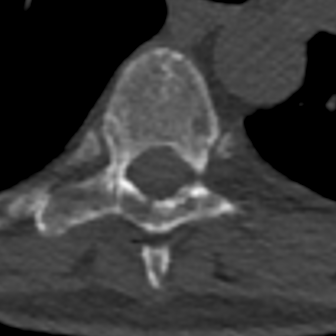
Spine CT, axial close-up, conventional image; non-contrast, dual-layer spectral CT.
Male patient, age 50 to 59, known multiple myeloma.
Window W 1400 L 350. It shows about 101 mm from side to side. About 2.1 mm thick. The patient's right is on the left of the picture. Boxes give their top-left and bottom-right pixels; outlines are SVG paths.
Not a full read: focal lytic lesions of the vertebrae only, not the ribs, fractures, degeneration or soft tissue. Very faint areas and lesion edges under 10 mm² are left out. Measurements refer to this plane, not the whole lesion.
The slice lies in the thoracic spine.
Levels in the slice: T6 and T7.
The vertebra's cross-section is at x1=35 y1=48 x2=238 y2=236.
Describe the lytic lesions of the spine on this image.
| Label | Size on this cut | Position |
|---|---|---|
| lytic lesion | 0.6 x 0.3 cm | x1=129 y1=201 x2=148 y2=213 |
| lytic lesion | 0.8 x 0.5 cm | x1=191 y1=111 x2=209 y2=135 |